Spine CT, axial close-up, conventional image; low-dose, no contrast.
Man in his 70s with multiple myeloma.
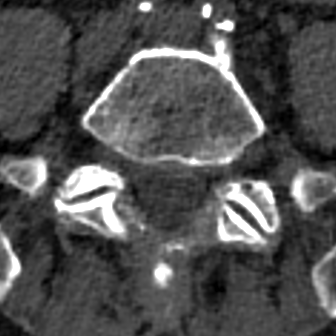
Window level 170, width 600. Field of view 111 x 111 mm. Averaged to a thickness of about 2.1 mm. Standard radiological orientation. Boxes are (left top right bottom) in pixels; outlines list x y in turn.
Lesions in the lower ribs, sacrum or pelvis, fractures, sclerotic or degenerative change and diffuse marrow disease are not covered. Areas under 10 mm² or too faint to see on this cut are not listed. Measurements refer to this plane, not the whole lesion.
Lumbar spine.
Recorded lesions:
No focal lytic lesion is marked on this image.